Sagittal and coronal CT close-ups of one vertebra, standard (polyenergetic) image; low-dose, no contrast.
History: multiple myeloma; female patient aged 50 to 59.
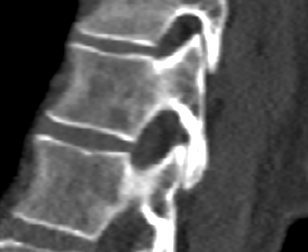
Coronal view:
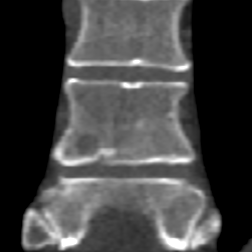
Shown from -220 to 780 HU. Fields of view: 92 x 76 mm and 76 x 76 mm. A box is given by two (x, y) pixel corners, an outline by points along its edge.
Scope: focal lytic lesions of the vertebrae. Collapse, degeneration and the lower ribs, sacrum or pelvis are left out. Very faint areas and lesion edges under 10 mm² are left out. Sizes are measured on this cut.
Thoracic and lumbar spine.
Centered on T11. Also in view: T10, T12 and L1.
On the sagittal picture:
| Label | Size on this cut | Position |
|---|---|---|
| osteolytic lesion | 6 x 5 mm | (88, 80)-(104, 98) |
| osteolytic lesion | 7 x 5 mm | (109, 108)-(126, 127) |
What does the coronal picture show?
| Label | Size on this cut | Position |
|---|---|---|
| osteolytic lesion | 7 x 6 mm | (75, 134)-(96, 153) |
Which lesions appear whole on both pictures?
The lesion at (109, 108)-(126, 127) (sagittal) is the one at (75, 134)-(96, 153) (coronal): 5 mm front to back, 6 mm side to side, 6 mm tall.